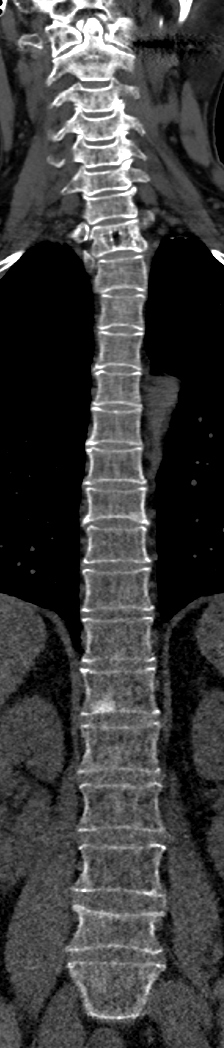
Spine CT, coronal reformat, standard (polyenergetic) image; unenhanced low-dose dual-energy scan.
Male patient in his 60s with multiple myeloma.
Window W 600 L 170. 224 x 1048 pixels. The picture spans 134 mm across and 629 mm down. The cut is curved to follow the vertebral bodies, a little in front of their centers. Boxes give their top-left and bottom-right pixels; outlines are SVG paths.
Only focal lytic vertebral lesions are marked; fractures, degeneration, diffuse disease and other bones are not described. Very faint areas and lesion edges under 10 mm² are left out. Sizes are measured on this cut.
Levels shown: C1 to L5.
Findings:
5 x 4 mm osteolytic lesion, at x1=78 y1=56 x2=85 y2=63. Osteolytic lesion, 9 x 6 mm, at x1=111 y1=231 x2=121 y2=245. Osteolytic lesion, 6 x 4 mm, at x1=102 y1=578 x2=109 y2=585. 8 x 6 mm osteolytic lesion, at x1=95 y1=789 x2=105 y2=801. 9 x 5 mm osteolytic lesion, at x1=138 y1=796 x2=151 y2=803.
Summary: five osteolytic lesions.